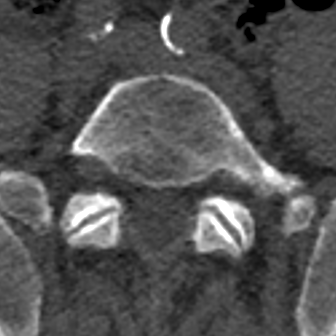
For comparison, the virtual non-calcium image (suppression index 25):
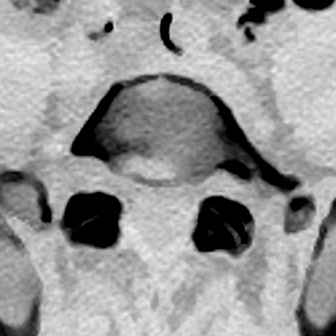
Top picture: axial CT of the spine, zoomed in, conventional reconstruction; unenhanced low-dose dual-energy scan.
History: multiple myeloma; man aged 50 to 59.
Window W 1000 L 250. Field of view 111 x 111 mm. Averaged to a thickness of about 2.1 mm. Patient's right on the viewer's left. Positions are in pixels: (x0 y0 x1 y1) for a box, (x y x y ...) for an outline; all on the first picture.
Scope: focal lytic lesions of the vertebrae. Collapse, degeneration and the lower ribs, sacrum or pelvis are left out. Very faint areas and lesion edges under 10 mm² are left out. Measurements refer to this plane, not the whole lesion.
The slice lies in the lumbar spine.
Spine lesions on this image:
| Finding | Size | Location |
|---|---|---|
| lytic lesion | 1.3 x 0.8 cm | (116 153 149 178) |
| lytic lesion | 1.0 x 0.7 cm | (137 79 166 100) |